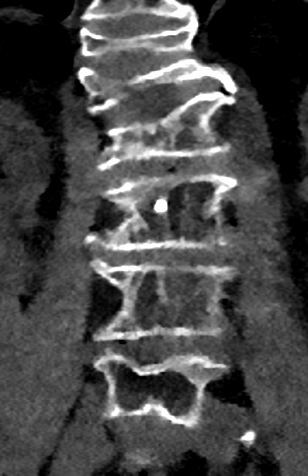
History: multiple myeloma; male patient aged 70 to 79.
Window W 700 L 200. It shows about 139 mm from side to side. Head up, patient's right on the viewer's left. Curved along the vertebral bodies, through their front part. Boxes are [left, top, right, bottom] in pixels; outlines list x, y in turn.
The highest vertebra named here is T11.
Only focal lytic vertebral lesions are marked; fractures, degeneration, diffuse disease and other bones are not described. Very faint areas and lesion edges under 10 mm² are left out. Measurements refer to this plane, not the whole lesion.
Coronal CT reformat of the spine, virtual monoenergetic reconstruction at 40 keV; unenhanced low-dose dual-energy scan.
Vertebrae in view: T11 to L5.
Findings:
Focal osteolytic lesion, partly shown, at [143, 0, 159, 7]. 7 x 4 mm focal osteolytic lesion, at [90, 39, 105, 48]. Focal osteolytic lesion, 5 x 3 mm, at [93, 96, 103, 103]. Focal osteolytic lesion, 4 x 3 mm, at [124, 133, 131, 139]. 11 x 8 mm focal osteolytic lesion, in 2 parts (size of the first), [176, 128, 194, 148] and [141, 130, 168, 145]. Focal osteolytic lesion, 22 x 13 mm, in 3 parts (size of the first), outline [200, 183, 209, 183, 212, 186, 212, 195, 207, 196, 198, 209, 200, 216, 205, 218, 204, 221, 214, 222, 214, 228, 212, 229, 194, 229, 194, 227, 201, 226, 194, 223, 197, 220, 196, 219, 187, 218, 185, 215, 185, 213, 198, 208, 195, 194, 199, 190, 198, 185], [166, 186, 184, 237] and [140, 202, 155, 229]. 6 x 3 mm focal osteolytic lesion, at [111, 272, 123, 279]. 27 x 10 mm focal osteolytic lesion, at [135, 271, 158, 329]. Focal osteolytic lesion, 42 x 21 mm, outline [110, 362, 124, 364, 140, 376, 165, 371, 179, 372, 194, 384, 192, 403, 177, 415, 161, 401, 147, 402, 136, 409, 122, 407, 117, 402, 117, 380, 109, 369].
Total: nine focal osteolytic lesions.